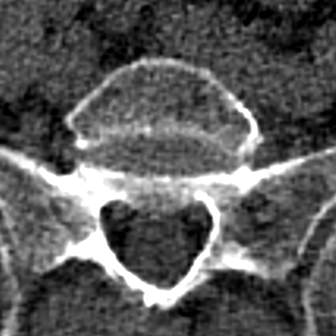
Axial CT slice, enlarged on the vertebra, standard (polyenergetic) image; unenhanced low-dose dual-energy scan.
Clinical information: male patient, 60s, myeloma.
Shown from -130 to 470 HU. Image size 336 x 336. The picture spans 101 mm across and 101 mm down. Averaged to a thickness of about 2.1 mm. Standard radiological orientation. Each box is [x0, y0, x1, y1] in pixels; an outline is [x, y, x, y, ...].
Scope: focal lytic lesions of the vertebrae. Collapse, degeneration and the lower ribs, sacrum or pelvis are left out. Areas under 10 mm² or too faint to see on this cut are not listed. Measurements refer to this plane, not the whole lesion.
Lumbar spine.
The vertebra's cross-section is at [65, 58, 259, 152].
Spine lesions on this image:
9 by 4 mm focal osteolytic lesion, at [94, 87, 121, 108].
Summary: one focal osteolytic lesion.